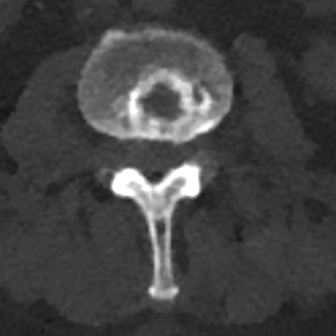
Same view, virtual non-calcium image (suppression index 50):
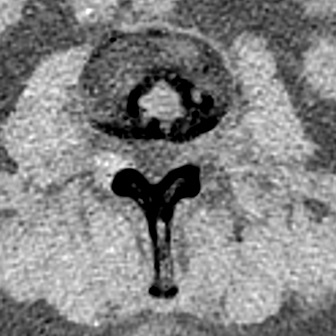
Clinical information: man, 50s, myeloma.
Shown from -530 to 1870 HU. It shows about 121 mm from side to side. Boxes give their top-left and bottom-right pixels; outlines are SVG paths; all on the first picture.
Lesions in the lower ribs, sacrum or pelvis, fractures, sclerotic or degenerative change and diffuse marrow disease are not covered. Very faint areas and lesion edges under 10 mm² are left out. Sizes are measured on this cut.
First image: axial CT slice, enlarged on the vertebra, monoenergetic 40 keV image; unenhanced low-dose dual-energy scan.
Lumbar spine.
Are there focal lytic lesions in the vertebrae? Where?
- Focal osteolytic lesion, 1.5 x 1.1 cm, outline M155 85H164L177 93L180 113L175 118L158 116L155 111H148L141 102L142 98H147L154 91Z.
- Focal osteolytic lesion, 0.4 x 0.3 cm, at x1=157 y1=223 x2=164 y2=233.